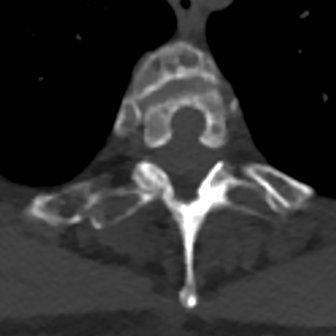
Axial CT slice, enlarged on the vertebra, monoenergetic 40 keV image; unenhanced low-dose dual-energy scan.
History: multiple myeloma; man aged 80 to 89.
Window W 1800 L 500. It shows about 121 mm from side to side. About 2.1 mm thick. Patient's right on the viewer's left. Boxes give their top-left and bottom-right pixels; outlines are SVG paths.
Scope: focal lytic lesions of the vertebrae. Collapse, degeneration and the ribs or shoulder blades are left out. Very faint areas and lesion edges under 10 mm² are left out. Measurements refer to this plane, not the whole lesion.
Region: thoracic spine.
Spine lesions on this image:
| Finding | Size | Location |
|---|---|---|
| focal lytic lesion | 7 by 4 mm | x1=179 y1=55 x2=197 y2=65 |
| focal lytic lesion | 13 by 11 mm | x1=171 y1=107 x2=206 y2=138 |